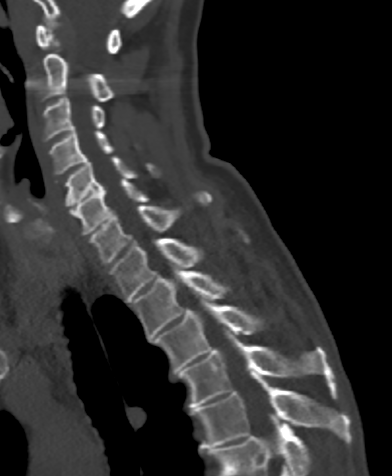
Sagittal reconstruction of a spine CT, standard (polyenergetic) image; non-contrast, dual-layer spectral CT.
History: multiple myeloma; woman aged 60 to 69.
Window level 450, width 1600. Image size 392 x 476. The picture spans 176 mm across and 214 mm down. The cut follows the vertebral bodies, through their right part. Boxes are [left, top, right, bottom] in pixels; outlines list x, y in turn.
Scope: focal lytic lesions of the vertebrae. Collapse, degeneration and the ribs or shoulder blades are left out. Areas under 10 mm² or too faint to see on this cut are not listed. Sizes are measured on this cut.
Levels shown: C1 to T6.
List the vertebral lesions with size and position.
No lytic lesion is recorded on this cut.